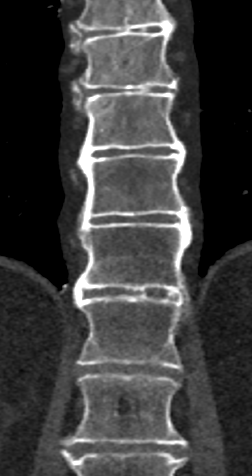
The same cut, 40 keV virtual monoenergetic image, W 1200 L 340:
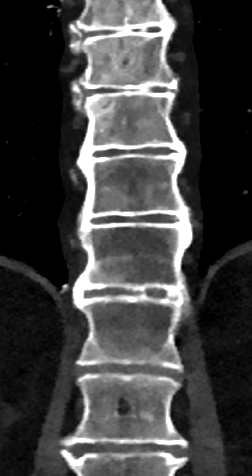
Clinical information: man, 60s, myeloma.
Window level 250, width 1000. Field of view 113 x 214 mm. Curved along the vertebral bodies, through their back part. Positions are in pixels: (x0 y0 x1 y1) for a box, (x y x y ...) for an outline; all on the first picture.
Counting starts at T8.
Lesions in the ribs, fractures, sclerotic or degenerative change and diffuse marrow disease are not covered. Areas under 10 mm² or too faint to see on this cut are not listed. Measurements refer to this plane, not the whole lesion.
Top picture: coronal CT reformat of the spine, conventional image; low-dose technique without contrast.
Vertebrae in view: T8 to L3.
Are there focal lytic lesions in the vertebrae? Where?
Focal lytic lesion, 14 mm, at (144 45 158 76). 24 mm focal lytic lesion, outline (128 158 134 158 135 165 138 167 143 164 145 168 148 163 165 166 170 179 167 182 157 183 163 191 163 198 155 201 154 205 152 205 153 185 147 184 145 178 143 181 143 209 140 208 140 198 143 194 142 178 137 175 135 177 137 181 137 193 135 194 131 194 129 186 123 182 123 164). Focal lytic lesion, 35 mm, outline (121 227 141 227 151 234 154 233 156 237 163 238 159 241 159 251 154 253 154 259 158 264 166 264 166 257 162 255 162 243 165 241 167 262 170 266 170 276 174 278 173 281 166 282 158 278 153 281 138 281 140 263 136 261 132 252 129 253 129 234 117 229). Focal lytic lesion, 36 mm, outline (109 303 171 308 167 336 159 350 153 351 149 345 136 348 134 354 130 347 121 351 115 343 101 341 92 310 95 305).
Total: four focal lytic lesions. Largest: 36 mm.